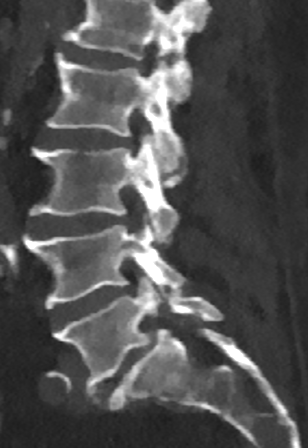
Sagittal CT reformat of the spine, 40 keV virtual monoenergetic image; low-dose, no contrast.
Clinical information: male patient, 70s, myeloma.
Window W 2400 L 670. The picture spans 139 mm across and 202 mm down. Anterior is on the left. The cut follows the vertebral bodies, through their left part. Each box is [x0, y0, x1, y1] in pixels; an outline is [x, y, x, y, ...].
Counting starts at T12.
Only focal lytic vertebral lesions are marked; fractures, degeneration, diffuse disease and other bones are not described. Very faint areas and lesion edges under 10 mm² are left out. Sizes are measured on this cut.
Vertebrae in view: T12 to L5.
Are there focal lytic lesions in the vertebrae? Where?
- Focal lytic lesion, 8 x 5 mm, at [67, 257, 79, 270].